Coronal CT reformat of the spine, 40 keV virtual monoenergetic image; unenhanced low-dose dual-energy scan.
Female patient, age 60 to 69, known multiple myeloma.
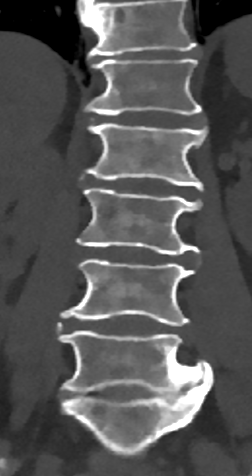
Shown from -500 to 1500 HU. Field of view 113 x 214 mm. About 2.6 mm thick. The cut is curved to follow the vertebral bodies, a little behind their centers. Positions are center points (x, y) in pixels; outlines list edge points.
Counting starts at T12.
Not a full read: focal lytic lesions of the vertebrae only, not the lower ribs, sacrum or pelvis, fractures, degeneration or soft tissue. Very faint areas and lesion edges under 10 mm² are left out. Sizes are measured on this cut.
Vertebrae in view: T12 to L5.
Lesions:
No focal lytic lesion is marked on this image.